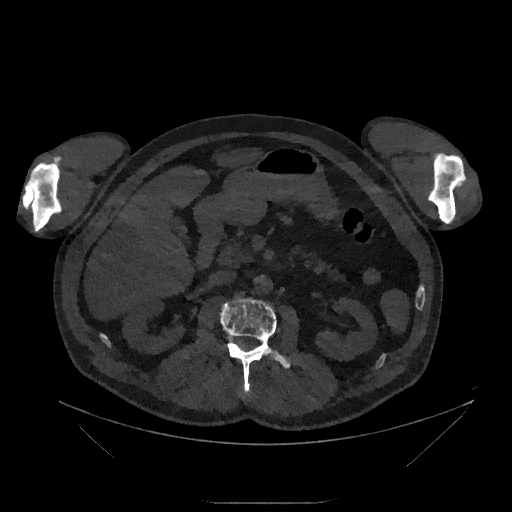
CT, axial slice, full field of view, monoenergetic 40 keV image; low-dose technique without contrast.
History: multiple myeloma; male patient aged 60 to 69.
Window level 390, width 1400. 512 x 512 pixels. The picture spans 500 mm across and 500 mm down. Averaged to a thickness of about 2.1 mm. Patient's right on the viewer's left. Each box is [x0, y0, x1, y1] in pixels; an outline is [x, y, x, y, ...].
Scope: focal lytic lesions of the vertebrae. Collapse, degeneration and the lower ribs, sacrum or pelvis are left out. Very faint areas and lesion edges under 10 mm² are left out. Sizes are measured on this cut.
Region: lumbar spine.
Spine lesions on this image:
0.8 x 0.5 cm focal lytic lesion, in 2 parts (size of the first), [227, 321, 232, 327] and [231, 315, 236, 320]. 2.1 x 1.2 cm focal lytic lesion, in 3 parts (size of the first), [247, 303, 266, 315], [262, 315, 273, 330] and [243, 327, 255, 334].
Summary: two focal lytic lesions. Largest: 2.1 x 1.2 cm.